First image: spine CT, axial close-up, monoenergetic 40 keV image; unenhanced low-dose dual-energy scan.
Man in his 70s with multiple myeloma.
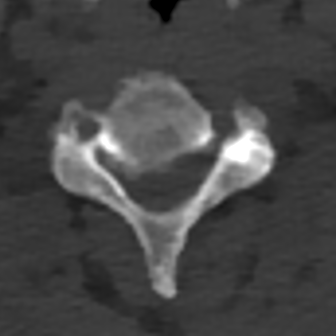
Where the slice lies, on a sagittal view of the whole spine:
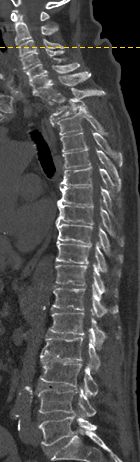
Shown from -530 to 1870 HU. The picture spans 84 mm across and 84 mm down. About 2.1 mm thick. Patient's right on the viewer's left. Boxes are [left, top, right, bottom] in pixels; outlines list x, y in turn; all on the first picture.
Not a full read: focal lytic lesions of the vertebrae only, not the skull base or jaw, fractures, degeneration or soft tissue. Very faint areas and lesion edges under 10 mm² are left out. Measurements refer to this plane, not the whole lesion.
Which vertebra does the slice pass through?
Levels in the slice: C3 and C4.
The vertebra's cross-section is at [51, 75, 273, 297].
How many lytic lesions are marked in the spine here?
No lytic lesion is recorded on this cut.